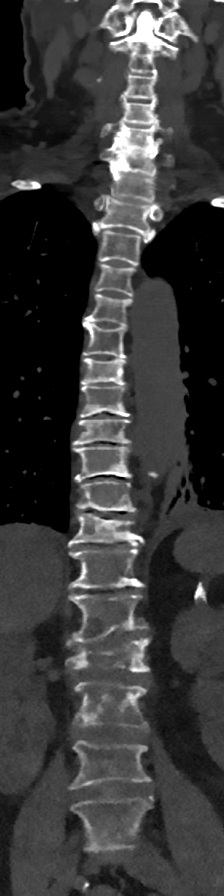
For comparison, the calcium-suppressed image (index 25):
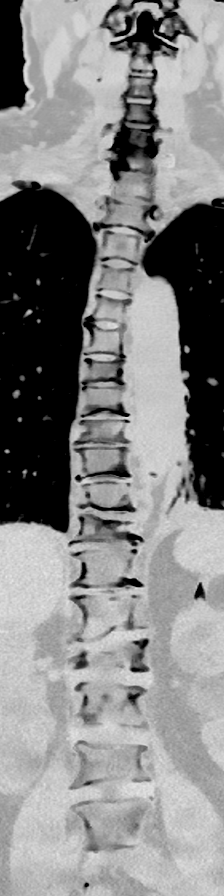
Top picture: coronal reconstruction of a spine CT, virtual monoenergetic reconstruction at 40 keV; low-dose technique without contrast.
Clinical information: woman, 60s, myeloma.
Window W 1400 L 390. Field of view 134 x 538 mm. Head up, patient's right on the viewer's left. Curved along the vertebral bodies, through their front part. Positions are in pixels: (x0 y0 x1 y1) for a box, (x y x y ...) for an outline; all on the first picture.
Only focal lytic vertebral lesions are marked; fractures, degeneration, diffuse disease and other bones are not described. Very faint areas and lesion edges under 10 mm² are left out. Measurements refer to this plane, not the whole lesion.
Levels shown: C1 to L5.
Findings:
Focal lytic lesion, 0.6 x 0.3 cm, at (137 58 142 66). Focal lytic lesion, 0.7 x 0.5 cm, at (139 44 147 53). Focal lytic lesion, 1.0 x 0.7 cm, at (133 79 147 93). 1.0 x 0.6 cm focal lytic lesion, at (128 158 143 167). Focal lytic lesion, 1.3 x 0.8 cm, seen as 2 separate areas, of which the first was measured, (103 237 117 255) and (126 238 135 258). Focal lytic lesion, 0.9 x 0.8 cm, at (114 274 126 289). 1.0 x 0.6 cm focal lytic lesion, at (97 304 107 317). 1.4 x 0.7 cm focal lytic lesion, at (100 333 118 350). 0.8 x 0.6 cm focal lytic lesion, at (111 422 121 433). Focal lytic lesion, 1.2 x 1.0 cm, at (86 618 103 636). 1.0 x 0.7 cm focal lytic lesion, at (84 686 98 699). Focal lytic lesion, 0.9 x 0.6 cm, at (114 690 125 700).
In all, twelve focal lytic lesions on this image.